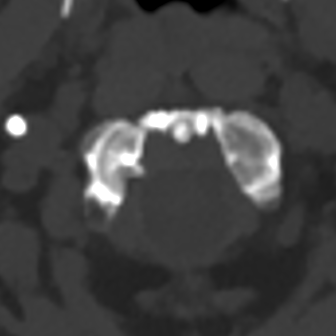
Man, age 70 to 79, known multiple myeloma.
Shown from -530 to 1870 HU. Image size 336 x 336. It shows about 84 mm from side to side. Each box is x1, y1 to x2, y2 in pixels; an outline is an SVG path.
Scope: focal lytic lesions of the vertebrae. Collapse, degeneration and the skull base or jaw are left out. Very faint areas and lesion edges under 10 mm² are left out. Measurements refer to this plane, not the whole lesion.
Axial CT slice, enlarged on the vertebra, 40 keV virtual monoenergetic image; non-contrast, dual-layer spectral CT.
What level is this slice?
This is C1.
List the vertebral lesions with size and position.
No focal lytic lesion is marked on this image.